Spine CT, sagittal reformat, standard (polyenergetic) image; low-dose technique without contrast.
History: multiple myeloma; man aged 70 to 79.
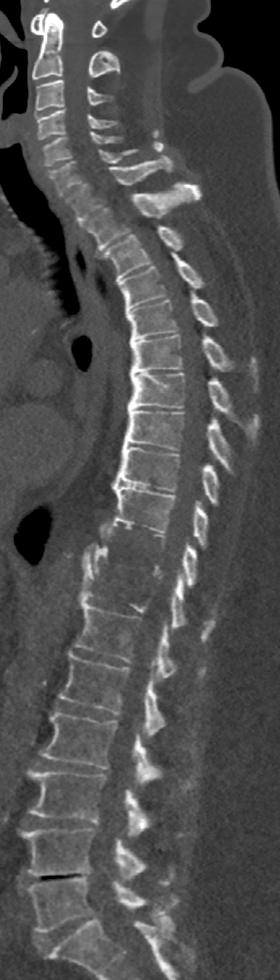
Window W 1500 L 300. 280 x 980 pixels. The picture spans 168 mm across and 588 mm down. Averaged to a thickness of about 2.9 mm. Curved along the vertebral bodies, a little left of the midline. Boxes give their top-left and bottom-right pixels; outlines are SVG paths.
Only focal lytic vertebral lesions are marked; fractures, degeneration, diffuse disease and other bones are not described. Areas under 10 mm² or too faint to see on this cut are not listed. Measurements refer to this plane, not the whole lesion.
Vertebrae in view: C1 to L5.
Spine lesions on this image:
| Label | Size on this cut | Position |
|---|---|---|
| osteolytic lesion | 0.5 x 0.2 cm | x1=134 y1=469 x2=137 y2=476 |
| osteolytic lesion | 4.7 x 3.2 cm | outline M119 531L152 535L160 540L157 554L151 559L153 570L145 577L148 582L144 591L148 592V596L141 605L122 600L125 595L123 592L115 593V579L109 582L101 575V569L109 563V543Z |
| osteolytic lesion | 1.3 x 1.0 cm | x1=99 y1=632 x2=118 y2=648 |
| osteolytic lesion | 0.7 x 0.5 cm | x1=38 y1=839 x2=46 y2=850 |